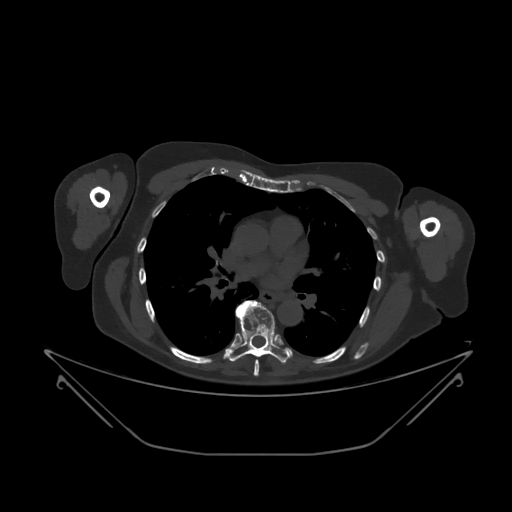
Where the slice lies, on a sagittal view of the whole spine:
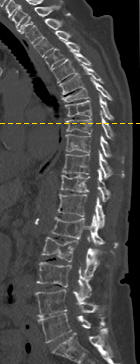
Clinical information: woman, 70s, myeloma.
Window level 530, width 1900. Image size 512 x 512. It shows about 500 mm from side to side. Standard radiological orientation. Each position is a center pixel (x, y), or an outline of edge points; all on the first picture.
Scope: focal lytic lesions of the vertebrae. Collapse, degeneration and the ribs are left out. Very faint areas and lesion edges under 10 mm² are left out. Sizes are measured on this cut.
Top picture: axial CT slice of the trunk, virtual monoenergetic reconstruction at 40 keV; low-dose, no contrast.
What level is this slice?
The slice cuts parts of T7 and T8.
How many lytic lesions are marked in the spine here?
Two focal lytic lesions.
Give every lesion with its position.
- 14 mm focal lytic lesion, in 2 parts (size of the first), center (247, 324) and center (255, 324).
- 24 mm focal lytic lesion, at center (261, 318).